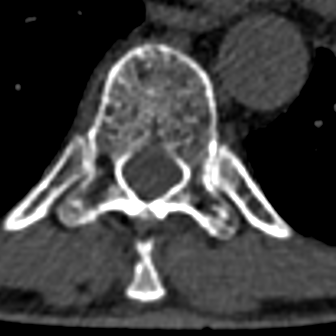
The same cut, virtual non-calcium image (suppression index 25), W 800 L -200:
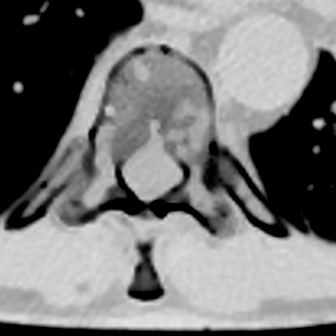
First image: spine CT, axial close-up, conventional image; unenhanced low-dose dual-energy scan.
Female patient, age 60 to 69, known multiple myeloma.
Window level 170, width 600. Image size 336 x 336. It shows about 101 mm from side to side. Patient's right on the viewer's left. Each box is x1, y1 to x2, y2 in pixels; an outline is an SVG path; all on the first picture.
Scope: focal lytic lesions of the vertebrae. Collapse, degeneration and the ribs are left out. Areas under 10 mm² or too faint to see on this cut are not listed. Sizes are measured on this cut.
The slice lies in the thoracic spine.
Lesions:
23 x 7 mm focal osteolytic lesion, outline M103 123L117 130L115 135L109 136L111 176L114 182L95 200L92 193L102 175L99 148L95 139Z. Focal osteolytic lesion, 8 x 5 mm, outline M136 58H139L146 67L153 69L147 83L142 82L135 72Z. Focal osteolytic lesion, 18 x 13 mm, outline M188 100H191L194 106L208 104V115L211 120L208 144L190 161L184 160L177 153L178 142L167 139V134L171 130L181 129L185 123H193L196 120L193 115L174 117Z.
Total: three focal osteolytic lesions. The largest measures 23 x 7 mm.